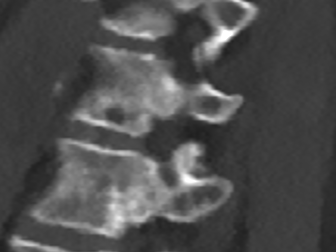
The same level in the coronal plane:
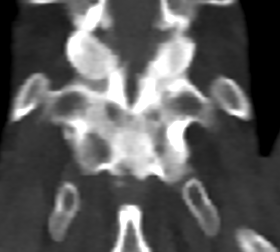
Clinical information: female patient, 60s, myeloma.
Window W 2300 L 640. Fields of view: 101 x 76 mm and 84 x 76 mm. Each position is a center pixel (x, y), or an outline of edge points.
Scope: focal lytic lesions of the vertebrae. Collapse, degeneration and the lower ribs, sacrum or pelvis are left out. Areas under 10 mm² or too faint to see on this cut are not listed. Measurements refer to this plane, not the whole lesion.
Sagittal and coronal CT close-ups of one vertebra, monoenergetic 40 keV image; unenhanced low-dose dual-energy scan.
Thoracic and lumbar spine.
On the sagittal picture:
6 by 5 mm osteolytic lesion, at center (115, 114). Osteolytic lesion, 5 by 4 mm, at center (210, 103). Osteolytic lesion, 4 by 3 mm, at center (102, 182).
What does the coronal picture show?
6 by 4 mm osteolytic lesion, at center (188, 103).
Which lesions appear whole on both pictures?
Sagittal center (210, 103) matches coronal center (188, 103); AP 5 mm, transverse 5 mm, craniocaudal 4 mm.